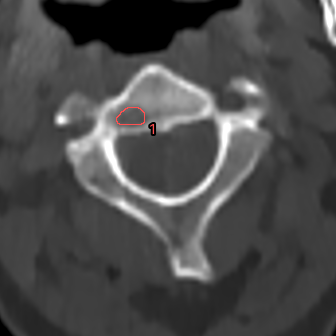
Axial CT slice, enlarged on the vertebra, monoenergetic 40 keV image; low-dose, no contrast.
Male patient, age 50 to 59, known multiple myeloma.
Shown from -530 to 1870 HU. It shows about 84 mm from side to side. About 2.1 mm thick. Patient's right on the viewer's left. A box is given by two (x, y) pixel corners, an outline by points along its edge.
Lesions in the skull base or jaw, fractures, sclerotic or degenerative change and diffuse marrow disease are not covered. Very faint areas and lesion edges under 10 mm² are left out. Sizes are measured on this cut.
The slice passes through C2.
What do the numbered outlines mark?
1. Focal lytic lesion, 7 mm, at (117, 108)-(143, 123).